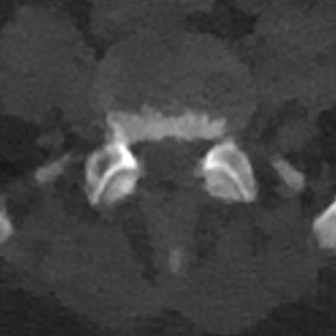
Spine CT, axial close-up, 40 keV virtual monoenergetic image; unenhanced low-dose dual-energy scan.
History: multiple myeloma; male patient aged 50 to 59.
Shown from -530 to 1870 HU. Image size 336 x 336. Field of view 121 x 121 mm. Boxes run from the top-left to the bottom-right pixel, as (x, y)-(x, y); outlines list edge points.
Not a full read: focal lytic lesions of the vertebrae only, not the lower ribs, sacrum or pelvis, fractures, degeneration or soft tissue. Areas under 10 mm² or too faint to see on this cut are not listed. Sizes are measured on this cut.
Region: lumbar spine.
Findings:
No lytic lesion was outlined on this cut.